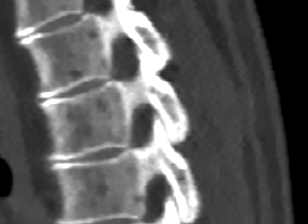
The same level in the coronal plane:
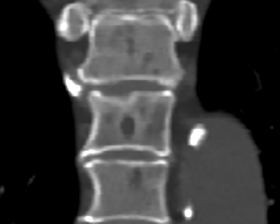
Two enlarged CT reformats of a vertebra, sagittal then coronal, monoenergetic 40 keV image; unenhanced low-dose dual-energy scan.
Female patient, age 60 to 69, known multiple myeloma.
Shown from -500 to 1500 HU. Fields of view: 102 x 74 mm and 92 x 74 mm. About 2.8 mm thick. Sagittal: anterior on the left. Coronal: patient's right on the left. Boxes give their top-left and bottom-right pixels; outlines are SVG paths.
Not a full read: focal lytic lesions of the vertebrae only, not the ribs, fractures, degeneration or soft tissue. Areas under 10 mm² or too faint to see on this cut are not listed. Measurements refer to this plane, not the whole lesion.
Thoracic spine.
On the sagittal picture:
Osteolytic lesion, 10 x 6 mm, outline M78 112L85 115L91 127V134L87 137L80 138L75 133L78 126L69 117Z. 6 x 4 mm osteolytic lesion, at x1=90 y1=180 x2=105 y2=195.
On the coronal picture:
7 x 4 mm osteolytic lesion, at x1=120 y1=116 x2=133 y2=137. 9 x 5 mm osteolytic lesion, outline M158 109L162 111L164 128L158 136L149 135L147 129L153 120L152 115Z. Osteolytic lesion, 7 x 4 mm, at x1=129 y1=169 x2=142 y2=188.
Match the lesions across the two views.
The lesion at x1=69 y1=112 x2=91 y2=138 (sagittal) is the one at x1=147 y1=109 x2=165 y2=136 (coronal): 7 mm front to back, 6 mm side to side, 9 mm tall.